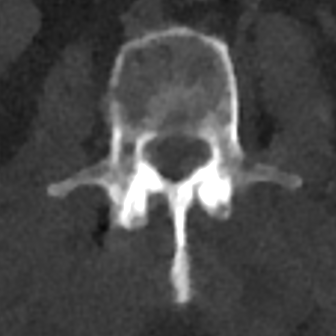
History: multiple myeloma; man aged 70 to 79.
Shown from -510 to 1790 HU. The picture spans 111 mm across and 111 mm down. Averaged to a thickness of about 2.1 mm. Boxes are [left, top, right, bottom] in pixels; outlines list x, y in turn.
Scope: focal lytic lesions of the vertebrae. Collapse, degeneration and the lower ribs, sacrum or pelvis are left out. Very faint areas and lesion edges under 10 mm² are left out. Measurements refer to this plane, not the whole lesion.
Transverse CT image centered on the spine, 40 keV virtual monoenergetic image; low-dose technique without contrast.
The slice lies in the lumbar spine.
Vertebra: [50, 27, 301, 300].
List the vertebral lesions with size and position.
0.4 x 0.3 cm lytic lesion, at [133, 51, 144, 62].
Total: one lytic lesion.